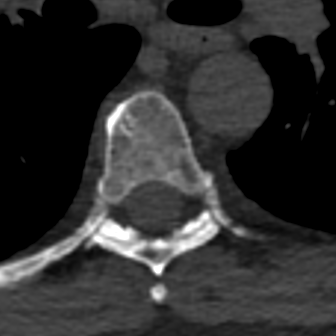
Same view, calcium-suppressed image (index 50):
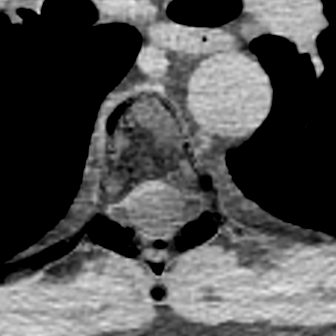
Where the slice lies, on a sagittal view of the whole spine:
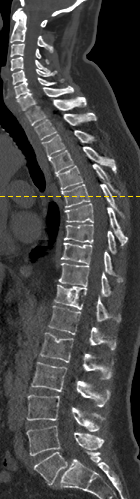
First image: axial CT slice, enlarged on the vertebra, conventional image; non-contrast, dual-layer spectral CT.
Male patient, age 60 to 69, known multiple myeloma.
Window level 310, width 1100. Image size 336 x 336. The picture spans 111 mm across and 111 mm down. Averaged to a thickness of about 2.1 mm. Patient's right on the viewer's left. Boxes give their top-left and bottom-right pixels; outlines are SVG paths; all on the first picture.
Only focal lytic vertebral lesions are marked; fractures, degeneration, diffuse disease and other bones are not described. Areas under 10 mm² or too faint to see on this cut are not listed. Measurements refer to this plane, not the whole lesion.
Levels in the slice: T6 and T7.
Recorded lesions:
Focal osteolytic lesion, 9 mm, at x1=111 y1=136 x2=128 y2=161.
In all, one focal osteolytic lesion on this image.